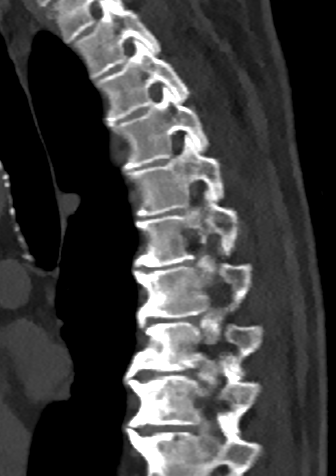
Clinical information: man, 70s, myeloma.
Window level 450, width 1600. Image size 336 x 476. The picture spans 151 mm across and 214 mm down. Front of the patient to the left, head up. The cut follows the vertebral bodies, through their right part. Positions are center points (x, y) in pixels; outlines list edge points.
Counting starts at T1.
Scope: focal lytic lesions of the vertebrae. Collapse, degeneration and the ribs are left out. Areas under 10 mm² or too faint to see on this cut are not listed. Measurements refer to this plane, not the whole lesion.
Spine CT, sagittal reformat, 40 keV virtual monoenergetic image; unenhanced low-dose dual-energy scan.
Vertebrae in view: T1 to T10.
Findings:
- Focal lytic lesion, 12 by 8 mm, at center (191, 240).